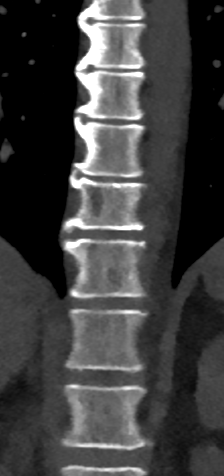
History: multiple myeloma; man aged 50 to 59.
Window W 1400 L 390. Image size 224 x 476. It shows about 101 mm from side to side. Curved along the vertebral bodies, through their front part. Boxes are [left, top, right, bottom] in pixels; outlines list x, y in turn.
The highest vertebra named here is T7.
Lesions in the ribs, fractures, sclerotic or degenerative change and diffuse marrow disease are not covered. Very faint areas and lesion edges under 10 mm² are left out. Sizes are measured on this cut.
Coronal CT reformat of the spine, virtual monoenergetic reconstruction at 40 keV; low-dose technique without contrast.
Vertebrae in view: T7 to L3.
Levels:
T7: [80, 0, 142, 19]; T8: [76, 23, 144, 69]; T9: [76, 71, 143, 119]; T10: [74, 122, 144, 176]; T11: [66, 177, 142, 230]; T12: [64, 239, 144, 297]; L1: [66, 310, 144, 371]; L2: [64, 385, 144, 449]; L3: [62, 466, 144, 475]
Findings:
- Focal lytic lesion, 8 x 5 mm, at [115, 85, 125, 103].
- Focal lytic lesion, 12 x 7 mm, at [87, 188, 102, 214].
- Focal lytic lesion, 9 x 5 mm, at [107, 268, 120, 284].